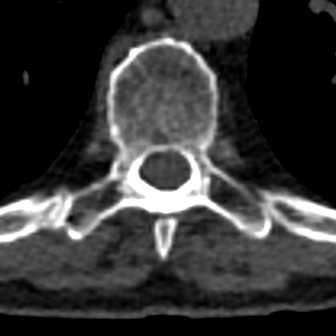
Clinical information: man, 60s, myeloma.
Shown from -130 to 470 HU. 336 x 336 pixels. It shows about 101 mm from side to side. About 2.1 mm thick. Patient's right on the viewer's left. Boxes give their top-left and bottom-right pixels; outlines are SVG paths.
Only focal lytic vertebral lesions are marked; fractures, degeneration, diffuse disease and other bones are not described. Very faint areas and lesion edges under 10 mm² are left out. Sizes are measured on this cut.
Axial CT of the spine, zoomed in, conventional reconstruction; non-contrast, dual-layer spectral CT.
Region: thoracic spine.
Vertebra: x1=60 y1=39 x2=270 y2=238.
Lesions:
0.5 x 0.4 cm focal osteolytic lesion, at x1=152 y1=130 x2=167 y2=144.
Total: one focal osteolytic lesion.